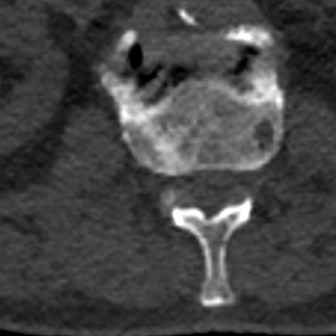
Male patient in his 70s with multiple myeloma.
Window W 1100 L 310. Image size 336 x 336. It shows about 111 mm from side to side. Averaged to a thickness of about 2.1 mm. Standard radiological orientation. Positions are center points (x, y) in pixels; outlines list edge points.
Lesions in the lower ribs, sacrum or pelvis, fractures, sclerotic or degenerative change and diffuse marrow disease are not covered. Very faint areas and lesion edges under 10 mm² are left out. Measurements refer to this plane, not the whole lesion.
Axial CT slice, enlarged on the vertebra, standard (polyenergetic) image; low-dose, no contrast.
Lumbar spine.
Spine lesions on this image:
Focal lytic lesion, 1.0 x 0.5 cm, at center (264, 134); attenuation near 10 HU.
Total: one focal lytic lesion.